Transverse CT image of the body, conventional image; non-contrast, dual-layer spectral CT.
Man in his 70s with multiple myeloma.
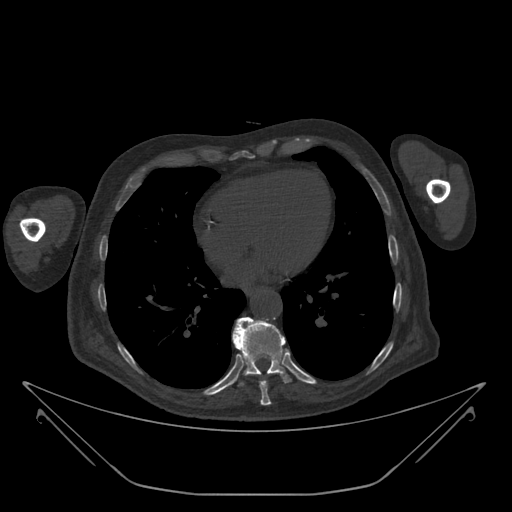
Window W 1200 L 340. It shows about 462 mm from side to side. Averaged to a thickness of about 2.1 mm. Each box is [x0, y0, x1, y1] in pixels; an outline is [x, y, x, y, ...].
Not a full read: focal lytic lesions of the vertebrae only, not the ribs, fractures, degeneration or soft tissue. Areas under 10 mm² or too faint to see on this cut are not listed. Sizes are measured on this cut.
Thoracic spine.
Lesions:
No lytic lesion was outlined on this cut.